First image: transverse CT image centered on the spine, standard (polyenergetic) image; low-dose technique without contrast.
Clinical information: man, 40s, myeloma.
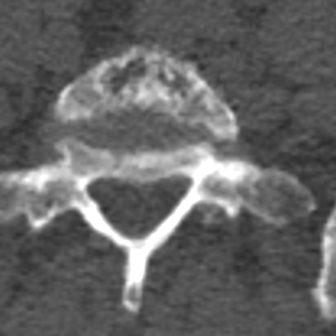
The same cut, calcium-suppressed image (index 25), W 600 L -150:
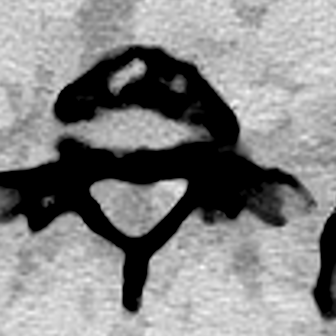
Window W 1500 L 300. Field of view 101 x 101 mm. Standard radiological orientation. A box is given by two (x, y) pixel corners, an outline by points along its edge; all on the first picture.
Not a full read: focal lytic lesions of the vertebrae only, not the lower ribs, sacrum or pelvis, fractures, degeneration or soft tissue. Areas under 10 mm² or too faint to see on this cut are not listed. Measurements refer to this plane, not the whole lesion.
Region: lumbar spine.
Vertebra: (54, 45)-(235, 217).
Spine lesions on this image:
Focal lytic lesion, 11 mm, outline (131, 61) (138, 62) (143, 70) (114, 89) (111, 80).
Summary: one focal lytic lesion.